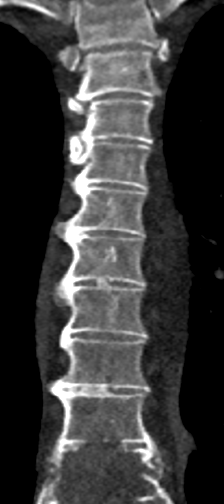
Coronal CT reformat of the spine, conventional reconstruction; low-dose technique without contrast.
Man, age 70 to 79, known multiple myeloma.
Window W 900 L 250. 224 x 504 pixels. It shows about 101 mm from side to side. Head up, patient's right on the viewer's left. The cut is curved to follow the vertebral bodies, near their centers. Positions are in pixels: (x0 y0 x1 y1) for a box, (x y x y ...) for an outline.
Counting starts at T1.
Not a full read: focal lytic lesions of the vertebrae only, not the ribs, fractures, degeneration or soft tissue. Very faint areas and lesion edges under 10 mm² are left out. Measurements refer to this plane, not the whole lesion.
Vertebrae in view: T1 to T10.
Levels:
T1: (75 0 158 49)
T2: (77 51 159 100)
T3: (81 99 152 142)
T4: (75 142 150 187)
T5: (62 186 145 233)
T6: (58 233 143 288)
T7: (59 285 145 336)
T8: (51 338 147 388)
T9: (51 389 154 449)
T10: (38 449 165 503)
Lesions:
0.9 x 0.6 cm focal osteolytic lesion, at (116 246 128 265). Focal osteolytic lesion, 1.0 x 0.5 cm, at (73 401 95 413). Focal osteolytic lesion, partly visible, seen as 2 separate areas, outline (67 453 138 454 139 462 147 470 140 476 148 491 132 498 141 503 60 503 65 482 62 460) and (146 500 163 503).
Summary: three focal osteolytic lesions.